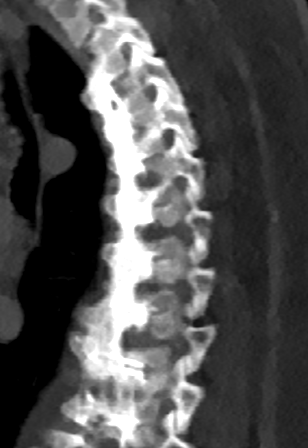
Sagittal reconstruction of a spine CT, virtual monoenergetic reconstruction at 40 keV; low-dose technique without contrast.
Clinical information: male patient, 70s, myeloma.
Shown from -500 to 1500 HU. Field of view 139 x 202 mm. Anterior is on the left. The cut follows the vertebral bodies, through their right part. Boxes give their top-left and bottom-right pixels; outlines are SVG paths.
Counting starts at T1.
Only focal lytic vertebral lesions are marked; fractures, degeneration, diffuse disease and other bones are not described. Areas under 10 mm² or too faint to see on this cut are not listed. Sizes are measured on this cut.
Levels shown: T1 to T10.
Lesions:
Focal lytic lesion, partly visible, at x1=100 y1=439 x2=115 y2=447.
Total: one focal lytic lesion.